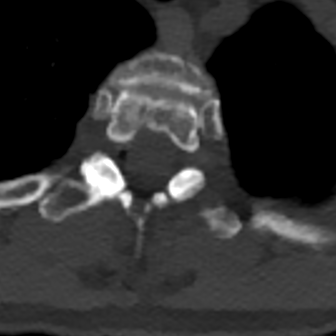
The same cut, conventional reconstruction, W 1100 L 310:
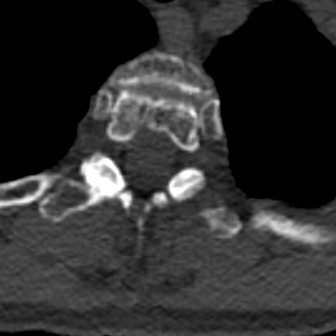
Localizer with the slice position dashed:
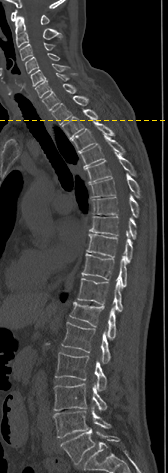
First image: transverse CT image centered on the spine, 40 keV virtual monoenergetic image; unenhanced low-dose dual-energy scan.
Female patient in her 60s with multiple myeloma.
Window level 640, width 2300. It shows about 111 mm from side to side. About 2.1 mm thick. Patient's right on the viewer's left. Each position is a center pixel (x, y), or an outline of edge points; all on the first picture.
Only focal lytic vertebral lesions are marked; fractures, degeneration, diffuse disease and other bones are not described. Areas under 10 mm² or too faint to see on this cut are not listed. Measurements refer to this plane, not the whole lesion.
The slice cuts parts of T1, T2 and T3.
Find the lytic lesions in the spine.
[{"label": "lytic lesion", "size": "1.4 x 0.7 cm", "location": "outline (157, 109) (169, 110) (171, 112) (169, 118) (177, 126) (179, 120) (185, 118) (191, 124) (184, 142) (167, 124) (155, 122) (154, 114)"}]